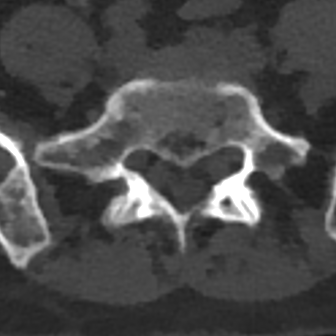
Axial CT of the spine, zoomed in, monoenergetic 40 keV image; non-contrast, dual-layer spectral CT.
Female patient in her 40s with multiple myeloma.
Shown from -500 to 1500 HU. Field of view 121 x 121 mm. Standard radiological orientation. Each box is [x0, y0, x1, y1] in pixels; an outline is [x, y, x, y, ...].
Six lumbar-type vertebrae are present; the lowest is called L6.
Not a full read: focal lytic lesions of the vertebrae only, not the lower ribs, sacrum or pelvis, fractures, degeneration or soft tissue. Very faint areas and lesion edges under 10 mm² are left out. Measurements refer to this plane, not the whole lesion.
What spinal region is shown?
Lumbar spine.
This is L6.
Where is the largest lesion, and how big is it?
Osteolytic lesion, 16 x 8 mm, at [160, 134, 205, 156].
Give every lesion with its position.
Osteolytic lesion, 9 x 7 mm, at [96, 139, 121, 159].
Osteolytic lesion, 16 x 8 mm, at [160, 134, 205, 156].